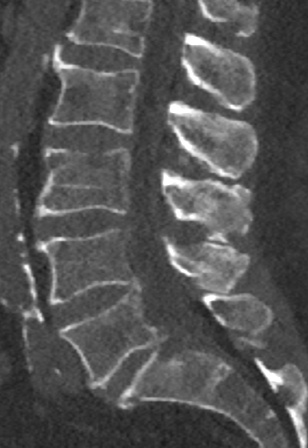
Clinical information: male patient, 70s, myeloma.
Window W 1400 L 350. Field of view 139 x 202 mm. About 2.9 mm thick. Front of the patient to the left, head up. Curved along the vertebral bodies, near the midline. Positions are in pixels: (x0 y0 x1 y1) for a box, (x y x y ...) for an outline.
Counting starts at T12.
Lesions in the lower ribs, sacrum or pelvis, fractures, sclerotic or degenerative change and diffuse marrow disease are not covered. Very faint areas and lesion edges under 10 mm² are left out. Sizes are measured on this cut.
Sagittal CT reformat of the spine, conventional image; non-contrast, dual-layer spectral CT.
The image shows T12 to L5.
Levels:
T12: (198 0 258 36); L1: (66 0 256 110); L2: (48 46 258 177); L3: (35 148 251 242); L4: (35 228 249 304); L5: (59 293 273 387)
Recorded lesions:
0.4 x 0.3 cm focal osteolytic lesion, at (231 22 239 29). Focal osteolytic lesion, 1.2 x 1.0 cm, outline (81 84 87 85 89 89 86 94 86 105 77 108 66 100 66 90); mean about 40 HU. 1.5 x 1.2 cm focal osteolytic lesion, outline (121 322 123 322 124 326 128 325 132 327 129 330 122 331 127 339 125 345 117 352 112 352 103 344 101 332 105 328 121 326); mean about 50 HU.
Total: three focal osteolytic lesions. Largest: 1.5 x 1.2 cm.